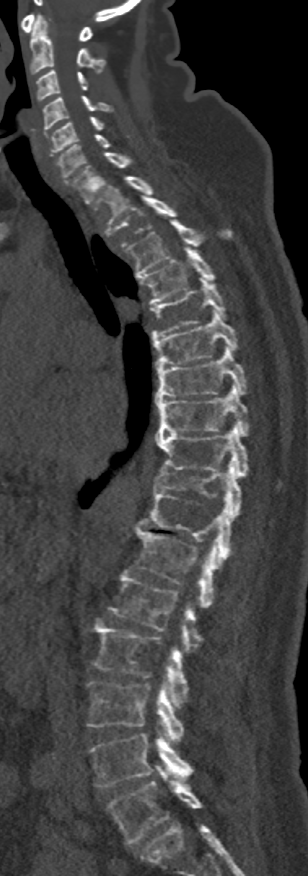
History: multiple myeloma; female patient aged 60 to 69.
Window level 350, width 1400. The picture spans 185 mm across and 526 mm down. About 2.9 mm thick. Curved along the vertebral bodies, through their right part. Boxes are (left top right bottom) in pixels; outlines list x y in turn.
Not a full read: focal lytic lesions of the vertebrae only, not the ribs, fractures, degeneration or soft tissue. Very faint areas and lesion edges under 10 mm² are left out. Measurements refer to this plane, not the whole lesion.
Sagittal reconstruction of a spine CT, standard (polyenergetic) image; low-dose technique without contrast.
The image shows C1 to L5.
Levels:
C1: (21 14 92 41)
C2: (30 15 105 73)
C3: (36 70 87 99)
C4: (43 95 113 129)
C5: (51 117 103 155)
C6: (57 134 109 177)
C7: (65 152 129 203)
T1: (93 176 152 231)
T2: (108 196 175 246)
T3: (127 221 232 277)
T4: (140 248 214 304)
T5: (151 279 225 333)
T6: (152 310 237 365)
T7: (156 347 247 400)
T8: (157 385 248 436)
T9: (155 424 248 477)
T10: (153 461 241 518)
T11: (139 491 230 563)
T12: (135 524 217 607)
L1: (109 571 201 651)
L2: (93 619 186 706)
L3: (87 682 183 741)
L4: (90 734 191 787)
L5: (108 767 200 843)
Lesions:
- Lytic lesion, 5 x 3 mm, at (34 45 39 52).
- Lytic lesion, 12 x 9 mm, at (96 201 111 220).
- Lytic lesion, 20 x 13 mm, outline (129 211 135 211 139 216 145 220 146 224 144 226 136 228 131 234 116 235 116 232 118 230 129 225).
- Lytic lesion, 10 x 6 mm, seen as 2 separate areas, of which the first was measured, (134 244 148 254) and (140 254 152 267).
- Lytic lesion, 10 x 6 mm, at (153 275 162 290).
- Lytic lesion, 6 x 5 mm, at (173 268 180 276).
- Lytic lesion, 34 x 14 mm, outline (194 295 201 298 201 301 197 303 199 309 194 319 179 320 164 329 154 328 155 321 163 317 162 310 166 307 186 302).
- Lytic lesion, 14 x 9 mm, at (163 343 183 360).
- Lytic lesion, 11 x 6 mm, at (197 335 209 350).
- Lytic lesion, 10 x 7 mm, at (193 368 209 379).
- Lytic lesion, 9 x 6 mm, at (170 417 184 426).
- Lytic lesion, 12 x 7 mm, at (194 404 206 423).
- Lytic lesion, 24 x 15 mm, outline (180 440 183 440 186 443 210 443 212 447 212 461 202 465 198 465 196 462 189 462 186 458 178 454 176 450 176 444).
- Lytic lesion, 6 x 3 mm, at (166 476 173 483).
- Lytic lesion, 6 x 6 mm, at (204 482 214 491).
- Lytic lesion, 30 x 17 mm, outline (163 498 183 500 186 505 194 504 197 506 198 518 196 524 200 528 194 530 191 526 180 523 173 525 168 524 167 520 160 514 160 500).
- Lytic lesion, 12 x 8 mm, at (171 544 189 556).
- Lytic lesion, 16 x 7 mm, seen as 4 separate areas, of which the first was measured, (120 584 139 606), (147 594 154 607), (157 615 162 624) and (142 609 147 614).
- Lytic lesion, 18 x 13 mm, seen as 2 separate areas, of which the first was measured, (130 641 155 670) and (108 637 127 664).
- Lytic lesion, 4 x 3 mm, at (96 685 102 690).
- Lytic lesion, 17 x 14 mm, at (125 799 152 824).